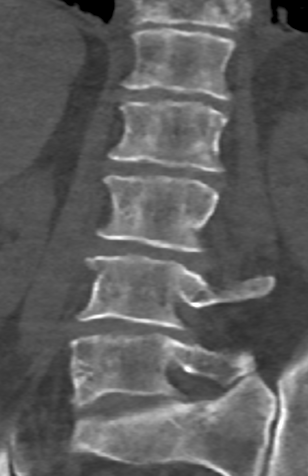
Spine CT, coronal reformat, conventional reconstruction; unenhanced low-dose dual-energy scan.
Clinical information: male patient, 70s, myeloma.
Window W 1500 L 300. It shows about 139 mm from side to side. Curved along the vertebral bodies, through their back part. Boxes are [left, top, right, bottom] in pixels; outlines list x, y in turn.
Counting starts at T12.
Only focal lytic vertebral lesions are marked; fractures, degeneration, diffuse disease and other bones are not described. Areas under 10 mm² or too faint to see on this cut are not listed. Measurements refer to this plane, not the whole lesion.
Levels shown: T12 to L5.
Findings:
6 x 2 mm lytic lesion, at [219, 2, 226, 13].